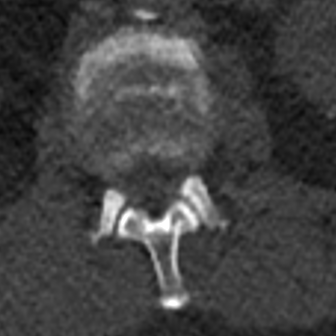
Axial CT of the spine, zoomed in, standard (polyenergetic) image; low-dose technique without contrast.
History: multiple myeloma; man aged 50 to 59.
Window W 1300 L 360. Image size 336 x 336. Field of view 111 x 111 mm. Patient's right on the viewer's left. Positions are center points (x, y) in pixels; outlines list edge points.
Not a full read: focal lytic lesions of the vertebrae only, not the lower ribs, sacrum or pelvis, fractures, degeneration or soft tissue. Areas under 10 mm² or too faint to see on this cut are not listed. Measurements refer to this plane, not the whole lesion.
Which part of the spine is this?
Region: lumbar spine.
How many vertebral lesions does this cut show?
No focal lytic lesion is marked on this image.